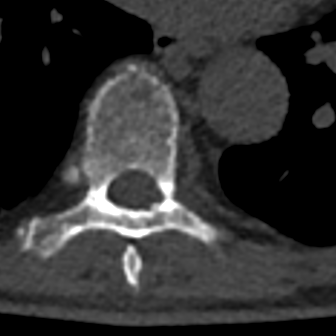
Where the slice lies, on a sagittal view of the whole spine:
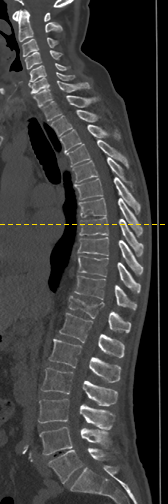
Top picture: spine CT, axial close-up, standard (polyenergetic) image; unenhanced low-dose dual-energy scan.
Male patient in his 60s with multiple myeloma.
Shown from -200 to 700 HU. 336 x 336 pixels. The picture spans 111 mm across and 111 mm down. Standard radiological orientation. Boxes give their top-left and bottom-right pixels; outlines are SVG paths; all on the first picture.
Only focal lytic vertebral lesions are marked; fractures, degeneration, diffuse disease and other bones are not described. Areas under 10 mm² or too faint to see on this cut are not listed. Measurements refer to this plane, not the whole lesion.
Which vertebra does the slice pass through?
The slice cuts parts of T7 and T8.
The vertebra's cross-section is at x1=26 y1=67 x2=218 y2=254.
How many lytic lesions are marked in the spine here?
One lytic lesion.
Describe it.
- 8 x 5 mm lytic lesion, at x1=130 y1=85 x2=152 y2=101.